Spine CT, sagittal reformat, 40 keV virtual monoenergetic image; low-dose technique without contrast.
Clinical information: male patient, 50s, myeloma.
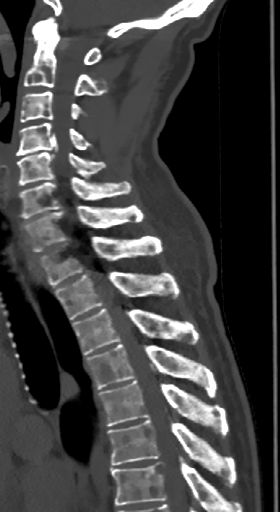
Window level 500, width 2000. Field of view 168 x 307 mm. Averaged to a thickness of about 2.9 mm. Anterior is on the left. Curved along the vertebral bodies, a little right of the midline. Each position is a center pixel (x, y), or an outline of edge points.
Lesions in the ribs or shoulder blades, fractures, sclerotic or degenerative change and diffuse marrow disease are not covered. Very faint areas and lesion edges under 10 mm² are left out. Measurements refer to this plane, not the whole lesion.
The image shows C1 to T8.
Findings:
[{"label": "focal lytic lesion", "size": "12 x 5 mm", "location": "in 3 parts (size of the first), center (46, 73), center (37, 77) and center (29, 78)"},
{"label": "focal lytic lesion", "size": "6 x 4 mm", "location": "center (41, 130)"},
{"label": "focal lytic lesion", "size": "5 x 4 mm", "location": "in 2 parts (size of the first), center (26, 165) and center (31, 172)"},
{"label": "focal lytic lesion", "size": "9 x 7 mm", "location": "center (44, 200)"},
{"label": "focal lytic lesion", "size": "6 x 4 mm", "location": "center (59, 223)"},
{"label": "focal lytic lesion", "size": "11 x 6 mm", "location": "center (64, 254)"},
{"label": "focal lytic lesion", "size": "4 x 3 mm", "location": "center (69, 302)"},
{"label": "focal lytic lesion", "size": "13 x 9 mm", "location": "center (106, 373)"},
{"label": "focal lytic lesion", "size": "5 x 4 mm", "location": "center (126, 439)"},
{"label": "focal lytic lesion", "size": "8 x 5 mm", "location": "center (146, 431)"},
{"label": "focal lytic lesion", "size": "6 x 3 mm", "location": "center (122, 478)"},
{"label": "focal lytic lesion", "size": "7 x 5 mm", "location": "center (136, 494)"},
{"label": "focal lytic lesion", "size": "8 x 5 mm", "location": "center (153, 491)"},
{"label": "focal lytic lesion", "size": "6 x 5 mm", "location": "center (159, 469)"}]